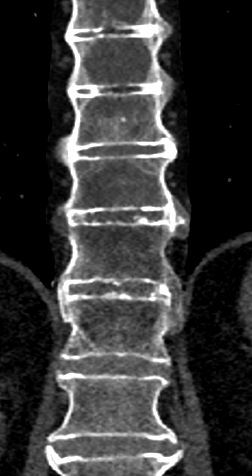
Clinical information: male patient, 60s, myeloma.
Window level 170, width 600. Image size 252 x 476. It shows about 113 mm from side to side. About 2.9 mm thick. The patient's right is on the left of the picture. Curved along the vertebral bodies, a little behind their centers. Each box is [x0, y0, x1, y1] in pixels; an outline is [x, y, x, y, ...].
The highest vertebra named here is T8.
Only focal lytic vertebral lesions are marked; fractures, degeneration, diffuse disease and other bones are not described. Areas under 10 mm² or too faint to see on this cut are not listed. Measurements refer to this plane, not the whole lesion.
Coronal CT reformat of the spine, standard (polyenergetic) image; non-contrast, dual-layer spectral CT.
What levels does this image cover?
Levels shown: T8 to L3.
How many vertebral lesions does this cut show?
Six focal lytic lesions.
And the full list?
Focal lytic lesion, partly visible, at [86, 0, 144, 28]; mean about 30 HU.
Focal lytic lesion, 31 x 21 mm, outline [116, 38, 139, 38, 146, 46, 151, 62, 145, 80, 127, 81, 122, 85, 119, 82, 95, 82, 90, 78, 82, 62, 90, 57, 90, 50, 98, 40]; mean about 30 HU.
Focal lytic lesion, 20 x 9 mm, seen as 2 separate areas, of which the first was measured, [92, 97, 135, 117] and [132, 126, 139, 137]; mean about 30 HU.
Focal lytic lesion, 42 x 22 mm, outline [106, 159, 126, 159, 128, 163, 144, 159, 150, 169, 140, 169, 156, 176, 161, 200, 157, 204, 134, 206, 127, 204, 123, 194, 120, 206, 113, 203, 111, 206, 77, 207, 75, 204, 83, 196, 84, 188, 75, 164, 100, 161, 98, 168, 102, 170]; mean about 40 HU.
Focal lytic lesion, 45 x 24 mm, outline [79, 226, 159, 227, 160, 235, 154, 231, 150, 233, 150, 251, 153, 254, 158, 252, 161, 257, 161, 278, 131, 276, 124, 270, 121, 276, 118, 269, 108, 272, 108, 257, 114, 252, 106, 245, 102, 255, 98, 252, 97, 263, 75, 230]; mean about 10 HU.
Focal lytic lesion, 38 x 24 mm, seen as 3 separate areas, of which the first was measured, outline [90, 299, 161, 304, 161, 314, 151, 327, 154, 332, 150, 342, 145, 344, 146, 351, 132, 350, 126, 340, 124, 347, 121, 343, 117, 347, 104, 344, 98, 347, 78, 323, 84, 306, 79, 308, 77, 303], [80, 339, 87, 349] and [69, 349, 78, 354]; mean about 30 HU.